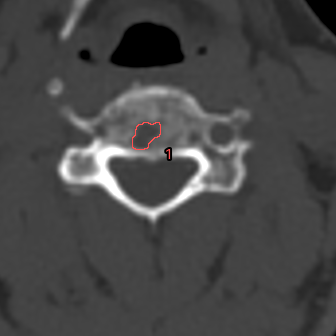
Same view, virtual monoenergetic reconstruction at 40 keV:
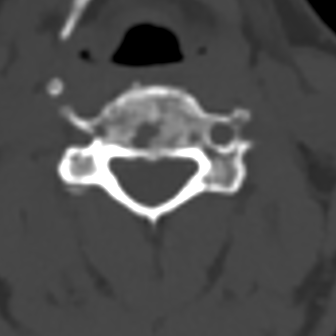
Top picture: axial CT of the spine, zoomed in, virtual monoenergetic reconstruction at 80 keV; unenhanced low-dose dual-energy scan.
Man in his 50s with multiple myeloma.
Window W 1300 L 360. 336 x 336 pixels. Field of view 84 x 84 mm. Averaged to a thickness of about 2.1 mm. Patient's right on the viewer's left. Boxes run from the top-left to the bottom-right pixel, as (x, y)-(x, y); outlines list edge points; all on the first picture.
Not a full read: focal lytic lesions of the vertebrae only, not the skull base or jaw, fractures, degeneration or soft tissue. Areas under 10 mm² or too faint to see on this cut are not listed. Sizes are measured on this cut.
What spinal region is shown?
Cervical spine.
The vertebra's cross-section is at (58, 86)-(249, 222).
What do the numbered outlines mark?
1. Osteolytic lesion, 8 x 5 mm, outline (144, 123) (158, 123) (159, 133) (146, 147) (136, 148) (133, 138) (137, 127).